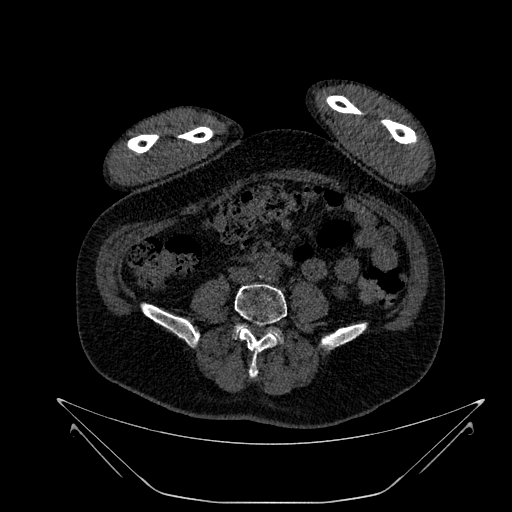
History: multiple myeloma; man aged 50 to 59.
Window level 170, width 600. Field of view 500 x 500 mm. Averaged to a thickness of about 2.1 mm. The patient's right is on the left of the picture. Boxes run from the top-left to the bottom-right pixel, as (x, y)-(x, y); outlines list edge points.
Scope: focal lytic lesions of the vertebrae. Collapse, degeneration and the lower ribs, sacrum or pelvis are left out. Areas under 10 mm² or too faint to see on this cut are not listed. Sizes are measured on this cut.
Transverse CT image of the body, conventional reconstruction; non-contrast, dual-layer spectral CT.
Region: lumbar spine.
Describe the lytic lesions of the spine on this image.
6 x 4 mm focal lytic lesion, at (243, 289)-(248, 293).
15 x 6 mm focal lytic lesion, at (253, 316)-(267, 321); attenuation near -20 HU.
14 x 8 mm focal lytic lesion, in 2 parts (size of the first), (267, 290)-(276, 301) and (277, 306)-(282, 313); attenuation near 20 HU.